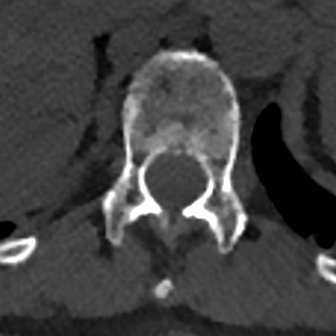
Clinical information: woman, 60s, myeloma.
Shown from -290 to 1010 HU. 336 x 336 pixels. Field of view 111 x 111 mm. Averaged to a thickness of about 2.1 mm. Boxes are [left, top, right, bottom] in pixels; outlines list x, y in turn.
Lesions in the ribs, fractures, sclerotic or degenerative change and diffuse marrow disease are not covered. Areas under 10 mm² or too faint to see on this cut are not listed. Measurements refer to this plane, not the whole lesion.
Axial CT of the spine, zoomed in, monoenergetic 40 keV image; unenhanced low-dose dual-energy scan.
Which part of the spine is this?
The slice lies in the thoracic spine.
The vertebra's cross-section is at [103, 52, 247, 250].
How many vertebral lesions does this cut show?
Three lytic lesions.
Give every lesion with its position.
Lytic lesion, 6 by 4 mm, at [132, 150, 145, 167].
Lytic lesion, 6 by 3 mm, at [160, 76, 170, 92].
Lytic lesion, 4 by 3 mm, at [213, 159, 226, 167].